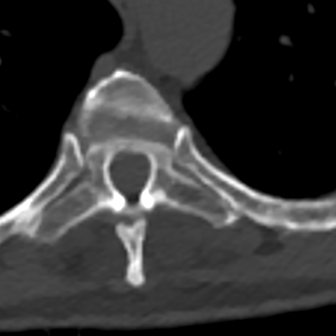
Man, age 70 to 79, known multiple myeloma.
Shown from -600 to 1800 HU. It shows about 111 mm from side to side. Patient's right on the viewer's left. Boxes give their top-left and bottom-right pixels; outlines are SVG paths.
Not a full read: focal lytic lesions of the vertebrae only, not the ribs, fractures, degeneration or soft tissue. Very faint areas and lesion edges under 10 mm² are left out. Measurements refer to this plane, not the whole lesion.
Axial CT of the spine, zoomed in, 40 keV virtual monoenergetic image; unenhanced low-dose dual-energy scan.
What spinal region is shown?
Thoracic spine.
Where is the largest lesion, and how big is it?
No lytic lesion is recorded on this cut.